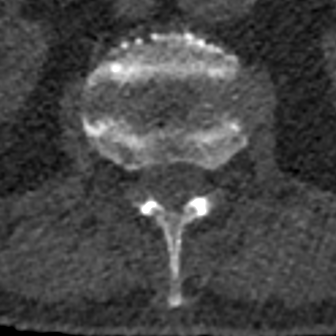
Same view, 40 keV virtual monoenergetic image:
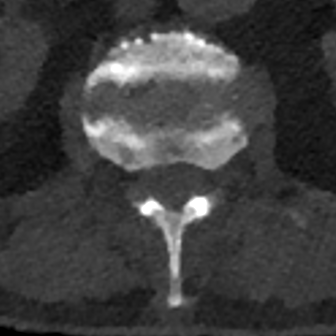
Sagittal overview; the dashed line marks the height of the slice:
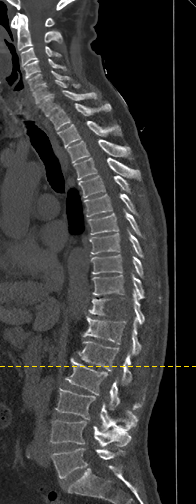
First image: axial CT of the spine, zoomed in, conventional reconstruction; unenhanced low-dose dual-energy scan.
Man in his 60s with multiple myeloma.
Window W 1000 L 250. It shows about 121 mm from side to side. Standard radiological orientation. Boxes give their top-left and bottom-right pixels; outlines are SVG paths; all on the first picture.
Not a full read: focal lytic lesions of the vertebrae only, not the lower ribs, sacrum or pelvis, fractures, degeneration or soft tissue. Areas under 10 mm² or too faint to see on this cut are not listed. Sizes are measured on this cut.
Levels in the slice: L1 and L2.
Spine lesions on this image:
No focal lytic lesion is marked on this image.